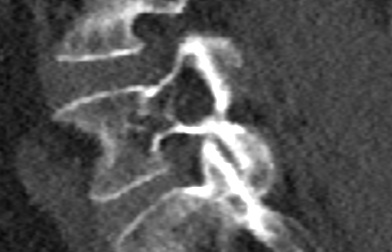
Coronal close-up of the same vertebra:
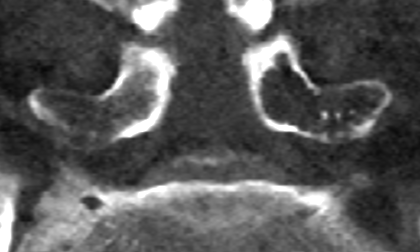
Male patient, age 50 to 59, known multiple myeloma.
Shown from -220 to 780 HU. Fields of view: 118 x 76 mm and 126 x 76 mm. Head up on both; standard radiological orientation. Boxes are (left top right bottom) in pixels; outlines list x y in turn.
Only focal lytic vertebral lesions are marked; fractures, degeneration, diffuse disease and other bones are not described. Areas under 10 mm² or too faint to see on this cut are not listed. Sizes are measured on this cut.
Spine CT, one level in sagittal and coronal reformats, standard (polyenergetic) image; non-contrast, dual-layer spectral CT.
Lumbar spine.
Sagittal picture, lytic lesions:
17 by 15 mm lytic lesion, in 2 parts (size of the first), (156 67 211 120) and outline (138 117 150 117 163 123 149 138 147 154 142 153 128 137 132 131 146 129 145 125 134 121).
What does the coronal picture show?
Lytic lesion, 20 by 15 mm, at (262 66 324 128).